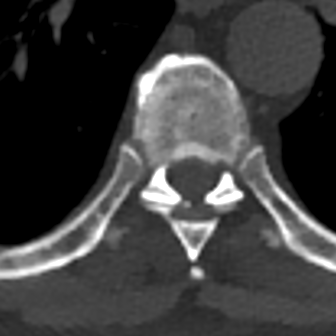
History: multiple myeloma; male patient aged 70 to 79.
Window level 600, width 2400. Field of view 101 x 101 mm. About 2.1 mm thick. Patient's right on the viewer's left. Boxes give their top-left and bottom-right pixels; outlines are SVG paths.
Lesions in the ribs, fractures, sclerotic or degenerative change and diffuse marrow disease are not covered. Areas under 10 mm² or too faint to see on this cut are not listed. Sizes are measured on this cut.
Axial CT slice, enlarged on the vertebra, monoenergetic 40 keV image; low-dose, no contrast.
Region: thoracic spine.
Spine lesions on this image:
No lytic lesion was outlined on this cut.